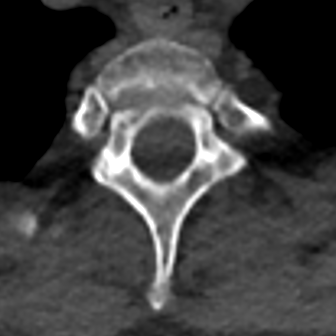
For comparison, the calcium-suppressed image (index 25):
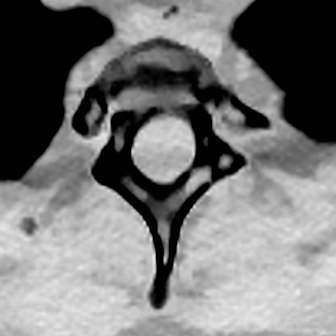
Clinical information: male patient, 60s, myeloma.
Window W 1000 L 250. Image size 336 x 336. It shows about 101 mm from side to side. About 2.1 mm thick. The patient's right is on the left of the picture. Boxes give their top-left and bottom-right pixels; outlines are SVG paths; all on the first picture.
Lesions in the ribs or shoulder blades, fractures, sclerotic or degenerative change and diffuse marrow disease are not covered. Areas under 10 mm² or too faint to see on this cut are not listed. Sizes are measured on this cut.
Top picture: axial CT of the spine, zoomed in, standard (polyenergetic) image; low-dose technique without contrast.
Thoracic spine.
Recorded lesions:
No lytic lesion was outlined on this cut.